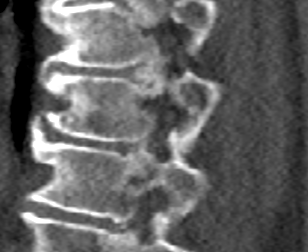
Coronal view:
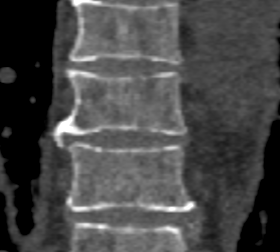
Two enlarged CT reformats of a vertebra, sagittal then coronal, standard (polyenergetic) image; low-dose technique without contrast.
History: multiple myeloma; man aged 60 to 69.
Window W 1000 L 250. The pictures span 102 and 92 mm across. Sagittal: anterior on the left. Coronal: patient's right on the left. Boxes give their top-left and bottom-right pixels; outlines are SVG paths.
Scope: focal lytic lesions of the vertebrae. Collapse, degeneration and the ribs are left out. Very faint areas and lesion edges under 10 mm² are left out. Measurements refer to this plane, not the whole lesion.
Region: thoracic spine.
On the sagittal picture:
Focal lytic lesion, 7 mm, at x1=88 y1=116 x2=105 y2=133. 6 mm focal lytic lesion, at x1=118 y1=193 x2=134 y2=211. Partly shown focal lytic lesion, at x1=47 y1=227 x2=99 y2=251; mean about 110 HU.
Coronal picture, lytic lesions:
Focal lytic lesion, 10 mm, at x1=137 y1=29 x2=156 y2=55. Focal lytic lesion, 6 mm, at x1=75 y1=110 x2=91 y2=127. 8 mm focal lytic lesion, at x1=81 y1=82 x2=103 y2=102. Partly shown focal lytic lesion, at x1=104 y1=240 x2=115 y2=251.
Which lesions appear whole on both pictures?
Sagittal x1=88 y1=116 x2=105 y2=133 matches coronal x1=75 y1=110 x2=91 y2=127; AP 6 mm, transverse 5 mm, craniocaudal 6 mm.